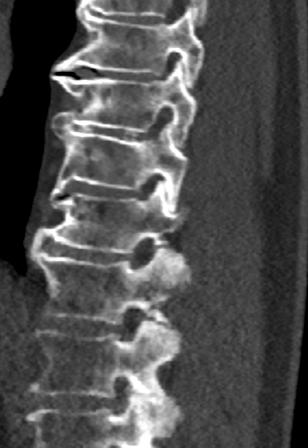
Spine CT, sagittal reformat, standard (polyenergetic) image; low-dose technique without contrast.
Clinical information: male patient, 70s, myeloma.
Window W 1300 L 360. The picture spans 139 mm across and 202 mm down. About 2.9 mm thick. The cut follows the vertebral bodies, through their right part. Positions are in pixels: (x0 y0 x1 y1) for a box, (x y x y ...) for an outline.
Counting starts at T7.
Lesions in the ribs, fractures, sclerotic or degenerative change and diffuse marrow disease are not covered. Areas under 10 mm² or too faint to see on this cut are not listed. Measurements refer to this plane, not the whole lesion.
Levels shown: T7 to L2.
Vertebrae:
T7: (79 0 208 23); T8: (55 8 203 86); T9: (55 61 196 146); T10: (52 121 188 210); T11: (33 181 186 270); T12: (33 248 188 324); L1: (30 320 179 436); L2: (26 392 154 447)
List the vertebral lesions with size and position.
Osteolytic lesion, partly visible, at (137 0 146 11). Osteolytic lesion, 7 x 5 mm, at (96 202 106 216). 7 x 3 mm osteolytic lesion, at (68 301 78 312). 5 x 4 mm osteolytic lesion, at (43 431 53 441).
Summary: four osteolytic lesions.